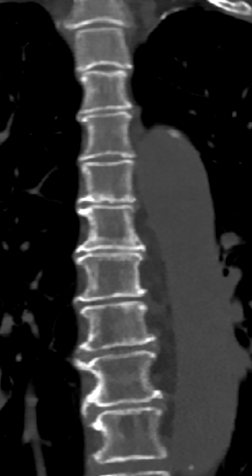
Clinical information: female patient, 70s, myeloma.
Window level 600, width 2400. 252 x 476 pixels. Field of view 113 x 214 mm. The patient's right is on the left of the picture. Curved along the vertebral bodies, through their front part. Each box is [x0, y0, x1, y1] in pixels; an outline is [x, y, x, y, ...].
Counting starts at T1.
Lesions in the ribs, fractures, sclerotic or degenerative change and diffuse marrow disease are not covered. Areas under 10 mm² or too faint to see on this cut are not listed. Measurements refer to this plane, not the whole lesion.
Coronal CT reformat of the spine, 40 keV virtual monoenergetic image; unenhanced low-dose dual-energy scan.
The image shows T1 to T11.
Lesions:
| Finding | Size | Location |
|---|---|---|
| focal osteolytic lesion | 16 mm | [101, 210, 126, 242] |
| focal osteolytic lesion | 16 mm | [98, 261, 126, 292] |
| focal osteolytic lesion | 16 mm | [101, 357, 135, 377] |
| focal osteolytic lesion | 18 mm | [107, 381, 143, 399] |
| focal osteolytic lesion | 10 mm | [118, 416, 133, 436] |
| focal osteolytic lesion | 5 mm | [140, 417, 147, 428] |